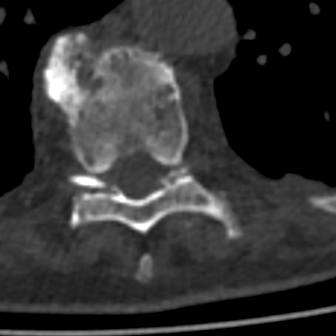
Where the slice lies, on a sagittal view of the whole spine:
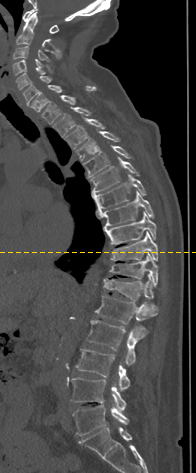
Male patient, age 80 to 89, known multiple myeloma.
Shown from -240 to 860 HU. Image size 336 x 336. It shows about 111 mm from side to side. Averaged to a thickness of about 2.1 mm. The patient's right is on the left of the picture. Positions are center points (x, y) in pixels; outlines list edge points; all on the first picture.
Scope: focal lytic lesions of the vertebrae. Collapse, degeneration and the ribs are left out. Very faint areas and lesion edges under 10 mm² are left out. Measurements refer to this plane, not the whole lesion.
First image: axial CT slice, enlarged on the vertebra, conventional image; low-dose technique without contrast.
This is T10.
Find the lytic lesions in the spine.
| Label | Size on this cut | Position |
|---|---|---|
| lytic lesion | 9 by 6 mm | center (89, 79) |